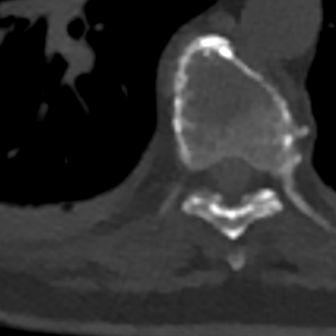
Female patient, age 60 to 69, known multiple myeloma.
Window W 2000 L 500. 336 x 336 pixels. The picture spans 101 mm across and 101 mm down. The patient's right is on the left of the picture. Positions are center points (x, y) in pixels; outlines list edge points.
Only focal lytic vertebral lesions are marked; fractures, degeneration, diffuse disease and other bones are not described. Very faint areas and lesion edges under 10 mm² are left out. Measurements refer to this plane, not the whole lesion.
Axial CT slice, enlarged on the vertebra, monoenergetic 40 keV image; low-dose, no contrast.
The slice lies in the thoracic spine.
Level: T7.
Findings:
- 2.4 x 2.0 cm focal lytic lesion, outline (197, 54) (210, 62) (217, 57) (230, 63) (262, 89) (262, 95) (245, 112) (239, 112) (223, 127) (191, 117) (188, 101) (193, 99) (194, 93) (188, 89) (188, 67) (197, 63).